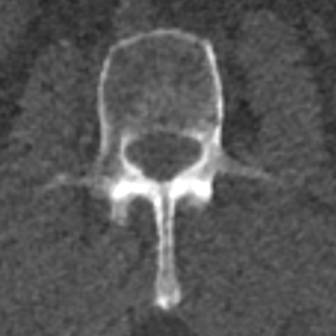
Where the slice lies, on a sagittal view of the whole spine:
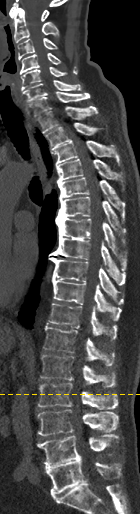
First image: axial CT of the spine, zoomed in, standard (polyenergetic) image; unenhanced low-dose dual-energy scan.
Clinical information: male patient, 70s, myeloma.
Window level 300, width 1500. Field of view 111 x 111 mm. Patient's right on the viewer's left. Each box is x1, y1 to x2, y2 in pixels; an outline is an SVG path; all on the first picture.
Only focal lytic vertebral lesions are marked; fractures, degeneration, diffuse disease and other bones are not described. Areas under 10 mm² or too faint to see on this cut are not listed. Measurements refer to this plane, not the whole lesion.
Levels in the slice: L1 and L2.
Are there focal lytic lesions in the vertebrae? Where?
| Finding | Size | Location |
|---|---|---|
| lytic lesion | 9 x 7 mm, about 30 HU inside | x1=109 y1=96 x2=132 y2=118 |
| lytic lesion | 6 x 5 mm | x1=112 y1=49 x2=126 y2=65 |
| lytic lesion | 9 x 7 mm, about 0 HU inside | x1=180 y1=53 x2=203 y2=74 |